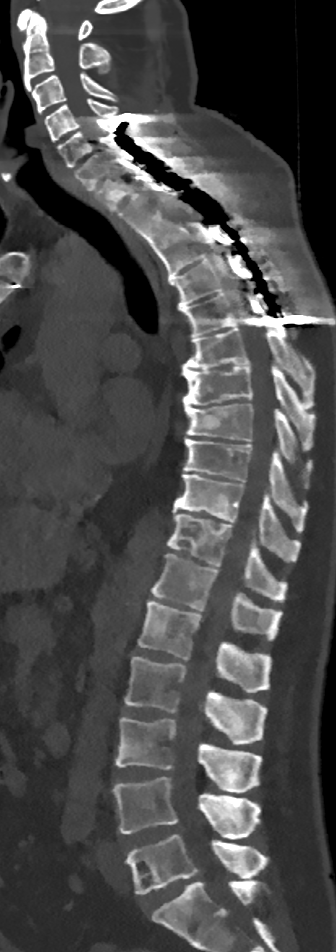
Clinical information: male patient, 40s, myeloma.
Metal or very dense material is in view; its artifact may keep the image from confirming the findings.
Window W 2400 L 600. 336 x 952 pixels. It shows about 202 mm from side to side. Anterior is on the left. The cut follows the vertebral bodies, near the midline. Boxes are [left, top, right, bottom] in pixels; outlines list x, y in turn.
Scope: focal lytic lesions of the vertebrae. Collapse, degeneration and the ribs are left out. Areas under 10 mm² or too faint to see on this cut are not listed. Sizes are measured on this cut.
Sagittal reconstruction of a spine CT, monoenergetic 40 keV image; non-contrast, dual-layer spectral CT.
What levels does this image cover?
The image shows C1 to L5.
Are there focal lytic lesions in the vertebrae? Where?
- 5 x 3 mm focal lytic lesion, at [77, 140, 83, 146].
- 8 x 5 mm focal lytic lesion, at [203, 304, 216, 312].
- 8 x 5 mm focal lytic lesion, at [178, 540, 190, 547].
- 11 x 5 mm focal lytic lesion, at [181, 528, 198, 536].
- 12 x 6 mm focal lytic lesion, at [168, 620, 180, 638].
- 9 x 7 mm focal lytic lesion, in 2 parts (size of the first), [137, 861, 149, 874] and [142, 875, 151, 887].